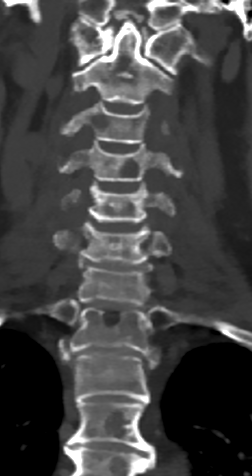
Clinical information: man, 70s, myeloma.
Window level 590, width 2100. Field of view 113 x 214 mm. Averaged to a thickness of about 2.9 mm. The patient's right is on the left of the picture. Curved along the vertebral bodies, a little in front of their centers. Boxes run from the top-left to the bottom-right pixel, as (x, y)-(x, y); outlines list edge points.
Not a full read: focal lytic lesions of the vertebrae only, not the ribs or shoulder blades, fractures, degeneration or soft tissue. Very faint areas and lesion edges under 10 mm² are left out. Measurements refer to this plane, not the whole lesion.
Coronal CT reformat of the spine, monoenergetic 40 keV image; unenhanced low-dose dual-energy scan.
The image shows C1 to T4.
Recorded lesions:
[{"label": "focal osteolytic lesion", "size": "1.2 x 1.0 cm", "location": "(110, 55)-(136, 76)"},
{"label": "focal osteolytic lesion", "size": "0.8 x 0.7 cm", "location": "(92, 114)-(108, 130)"},
{"label": "focal osteolytic lesion", "size": "1.0 x 0.8 cm", "location": "(118, 159)-(139, 176)"},
{"label": "focal osteolytic lesion", "size": "0.8 x 0.5 cm", "location": "seen as 2 separate areas, of which the first was measured, (119, 203)-(134, 215) and (103, 205)-(116, 214)"},
{"label": "focal osteolytic lesion", "size": "0.8 x 0.7 cm", "location": "(103, 311)-(119, 326)"},
{"label": "focal osteolytic lesion", "size": "1.3 x 1.1 cm", "location": "(105, 411)-(129, 438)"},
{"label": "focal osteolytic lesion", "size": "partly visible", "location": "(109, 457)-(126, 475)"}]